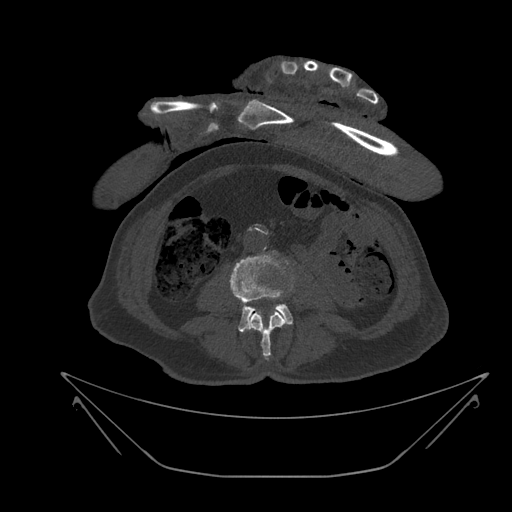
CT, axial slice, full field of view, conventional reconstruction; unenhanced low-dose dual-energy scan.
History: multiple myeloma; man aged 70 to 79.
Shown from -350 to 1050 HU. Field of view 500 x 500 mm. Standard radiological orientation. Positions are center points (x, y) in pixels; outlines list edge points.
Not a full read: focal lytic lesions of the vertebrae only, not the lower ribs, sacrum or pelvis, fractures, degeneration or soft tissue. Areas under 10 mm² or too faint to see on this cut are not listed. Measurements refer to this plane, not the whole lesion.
Region: lumbar spine.
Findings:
No lytic lesion was outlined on this cut.